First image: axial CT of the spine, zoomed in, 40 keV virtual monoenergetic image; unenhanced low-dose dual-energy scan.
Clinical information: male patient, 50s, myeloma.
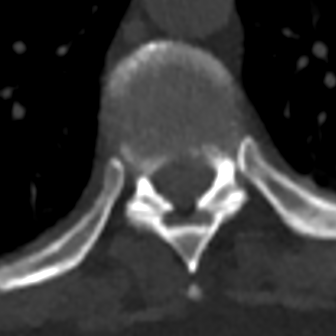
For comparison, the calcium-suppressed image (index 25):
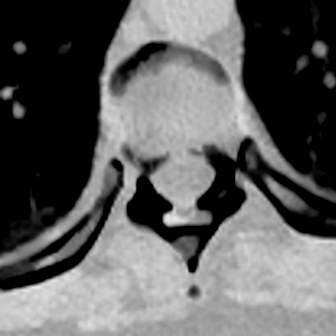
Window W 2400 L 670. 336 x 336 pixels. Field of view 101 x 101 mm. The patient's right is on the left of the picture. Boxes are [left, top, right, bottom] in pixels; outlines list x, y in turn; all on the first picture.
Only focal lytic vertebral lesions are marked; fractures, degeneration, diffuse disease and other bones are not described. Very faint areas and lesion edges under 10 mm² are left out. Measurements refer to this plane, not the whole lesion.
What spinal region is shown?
Region: thoracic spine.
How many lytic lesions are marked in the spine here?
No lytic lesion is recorded on this cut.